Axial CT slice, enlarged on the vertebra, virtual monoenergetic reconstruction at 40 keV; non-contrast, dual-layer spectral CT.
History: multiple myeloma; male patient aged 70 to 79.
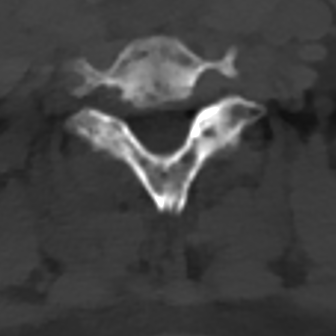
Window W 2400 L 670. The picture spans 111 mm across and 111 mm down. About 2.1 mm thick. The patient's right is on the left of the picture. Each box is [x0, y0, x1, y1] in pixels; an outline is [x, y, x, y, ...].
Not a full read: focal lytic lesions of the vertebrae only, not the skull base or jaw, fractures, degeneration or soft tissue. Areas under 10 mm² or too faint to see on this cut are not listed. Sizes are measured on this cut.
Cervical spine.
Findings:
- Osteolytic lesion, 0.5 x 0.3 cm, seen as 2 separate areas, of which the first was measured, [178, 54, 189, 65] and [161, 48, 174, 59].